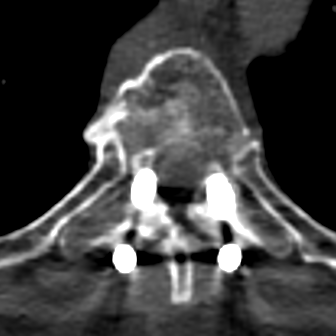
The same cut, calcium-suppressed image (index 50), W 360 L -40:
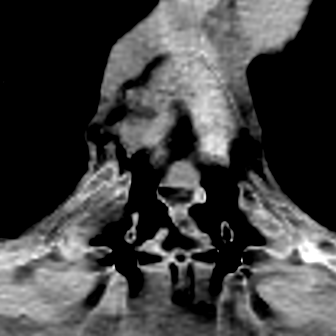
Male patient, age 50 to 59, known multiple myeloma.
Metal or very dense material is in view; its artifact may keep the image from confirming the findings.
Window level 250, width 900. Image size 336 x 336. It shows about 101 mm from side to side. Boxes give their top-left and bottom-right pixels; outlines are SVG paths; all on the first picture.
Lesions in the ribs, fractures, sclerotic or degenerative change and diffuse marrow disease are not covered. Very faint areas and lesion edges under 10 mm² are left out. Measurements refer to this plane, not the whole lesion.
First image: transverse CT image centered on the spine, conventional reconstruction; non-contrast, dual-layer spectral CT.
Thoracic spine.
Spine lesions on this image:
- 9 x 6 mm lytic lesion, at x1=152 y1=65 x2=180 y2=87.